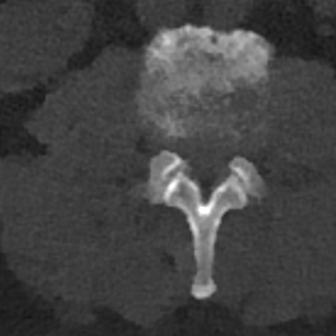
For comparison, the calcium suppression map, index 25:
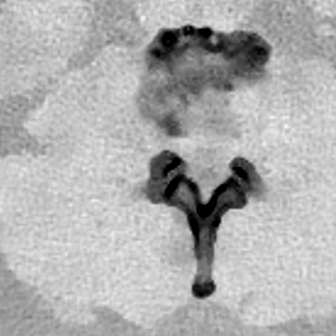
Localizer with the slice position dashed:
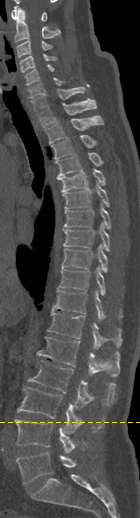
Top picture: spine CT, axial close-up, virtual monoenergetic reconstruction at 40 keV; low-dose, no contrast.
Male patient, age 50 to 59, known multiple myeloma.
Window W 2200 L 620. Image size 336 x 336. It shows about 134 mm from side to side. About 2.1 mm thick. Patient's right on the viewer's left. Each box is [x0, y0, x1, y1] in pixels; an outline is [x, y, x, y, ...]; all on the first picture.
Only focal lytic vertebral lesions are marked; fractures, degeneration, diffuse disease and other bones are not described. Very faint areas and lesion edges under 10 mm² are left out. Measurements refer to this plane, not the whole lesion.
The slice cuts parts of L3 and L4.
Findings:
No lytic lesion was outlined on this cut.